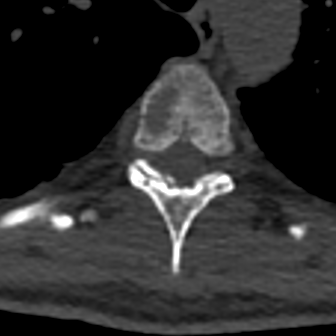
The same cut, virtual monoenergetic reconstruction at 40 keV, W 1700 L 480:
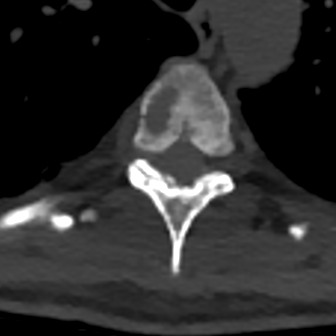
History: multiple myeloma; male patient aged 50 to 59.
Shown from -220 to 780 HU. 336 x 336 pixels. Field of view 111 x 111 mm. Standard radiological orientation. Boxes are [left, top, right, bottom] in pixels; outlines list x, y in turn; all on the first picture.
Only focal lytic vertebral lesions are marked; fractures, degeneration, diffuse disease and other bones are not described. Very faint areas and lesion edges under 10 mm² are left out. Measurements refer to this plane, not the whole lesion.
Top picture: axial CT of the spine, zoomed in, conventional reconstruction; low-dose, no contrast.
Region: thoracic spine.
Vertebra: [129, 65, 231, 271].
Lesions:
| Label | Size on this cut | Position |
|---|---|---|
| lytic lesion | 16 x 8 mm | [144, 87, 178, 134] |